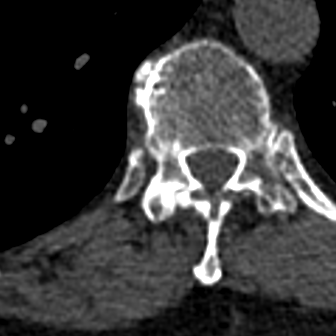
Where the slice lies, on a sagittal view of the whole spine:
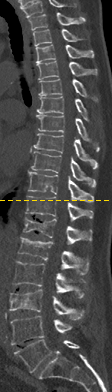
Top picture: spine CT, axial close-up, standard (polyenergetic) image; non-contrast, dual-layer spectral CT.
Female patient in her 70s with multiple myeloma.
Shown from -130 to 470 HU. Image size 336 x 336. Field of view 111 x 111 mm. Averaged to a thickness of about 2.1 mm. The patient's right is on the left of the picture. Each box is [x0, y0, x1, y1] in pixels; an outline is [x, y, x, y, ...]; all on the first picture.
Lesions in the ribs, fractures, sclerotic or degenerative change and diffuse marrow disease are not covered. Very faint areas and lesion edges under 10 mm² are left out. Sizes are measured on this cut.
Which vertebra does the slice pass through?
Levels in the slice: T10 and T11.
T11 lies at [137, 39, 296, 220].
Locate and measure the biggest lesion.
- 11 by 5 mm focal osteolytic lesion, outline [256, 153, 262, 154, 260, 165, 268, 171, 271, 177, 269, 183, 265, 183, 252, 170, 252, 157].